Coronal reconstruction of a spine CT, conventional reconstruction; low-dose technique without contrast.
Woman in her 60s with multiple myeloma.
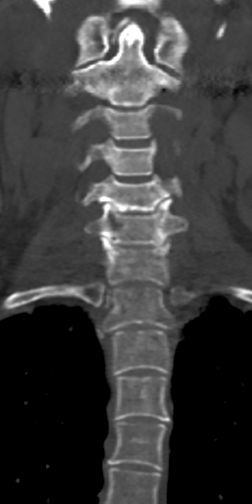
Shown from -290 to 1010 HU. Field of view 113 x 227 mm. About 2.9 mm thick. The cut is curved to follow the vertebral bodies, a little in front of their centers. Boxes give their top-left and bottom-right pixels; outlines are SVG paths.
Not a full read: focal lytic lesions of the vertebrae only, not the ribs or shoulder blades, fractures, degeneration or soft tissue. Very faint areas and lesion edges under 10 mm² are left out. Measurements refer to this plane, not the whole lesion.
Vertebrae in view: C1 to T5.
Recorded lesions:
| Finding | Size | Location |
|---|---|---|
| lytic lesion | 8 x 5 mm | x1=108 y1=214 x2=122 y2=230 |